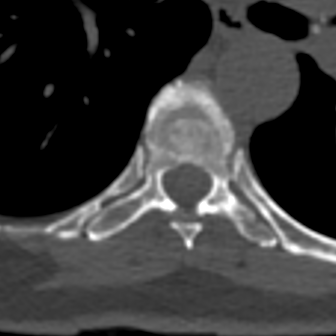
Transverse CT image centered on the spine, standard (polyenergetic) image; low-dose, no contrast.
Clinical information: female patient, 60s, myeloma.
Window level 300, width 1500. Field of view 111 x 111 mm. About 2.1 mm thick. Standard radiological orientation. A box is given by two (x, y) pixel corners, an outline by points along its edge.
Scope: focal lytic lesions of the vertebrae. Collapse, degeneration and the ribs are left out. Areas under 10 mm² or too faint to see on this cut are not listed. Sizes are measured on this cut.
Thoracic spine.
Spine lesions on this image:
No lytic lesion was outlined on this cut.